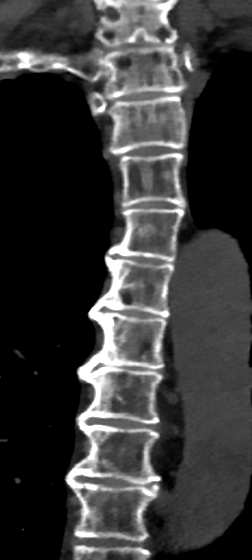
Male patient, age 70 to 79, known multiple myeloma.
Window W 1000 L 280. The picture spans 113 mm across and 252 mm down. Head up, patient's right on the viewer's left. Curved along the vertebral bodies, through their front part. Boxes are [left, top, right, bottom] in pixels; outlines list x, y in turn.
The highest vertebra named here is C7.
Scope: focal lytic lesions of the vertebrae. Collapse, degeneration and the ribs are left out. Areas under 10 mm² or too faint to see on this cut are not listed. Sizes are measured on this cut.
Coronal reconstruction of a spine CT, 40 keV virtual monoenergetic image; unenhanced low-dose dual-energy scan.
Vertebrae in view: C7 to T10.
Spine lesions on this image:
| Finding | Size | Location |
|---|---|---|
| osteolytic lesion | 0.8 x 0.7 cm | [102, 7, 119, 21] |
| osteolytic lesion | 0.6 x 0.5 cm | [103, 31, 115, 41] |
| osteolytic lesion | 0.8 x 0.6 cm | [155, 27, 171, 40] |
| osteolytic lesion | 0.5 x 0.3 cm | [117, 78, 123, 88] |
| osteolytic lesion | 0.7 x 0.5 cm | seen as 2 separate areas, of which the first was measured, [118, 57, 130, 68] and [152, 53, 160, 61] |
| osteolytic lesion | 1.1 x 0.4 cm | [166, 59, 178, 82] |
| osteolytic lesion | 0.6 x 0.3 cm | [141, 112, 147, 123] |
| osteolytic lesion | 0.6 x 0.3 cm | [155, 106, 167, 113] |
| osteolytic lesion | 1.4 x 0.7 cm | [128, 164, 143, 194] |
| osteolytic lesion | 1.4 x 0.7 cm | [151, 161, 165, 190] |
| osteolytic lesion | 2.6 x 1.4 cm | outline [152, 214, 176, 215, 176, 220, 171, 226, 173, 233, 167, 240, 166, 246, 163, 249, 130, 249, 135, 238, 147, 240, 155, 234, 158, 234, 163, 238, 165, 237, 163, 230, 157, 230, 151, 222] |
| osteolytic lesion | 0.5 x 0.4 cm | [146, 284, 154, 294] |
| osteolytic lesion | 1.1 x 0.8 cm | [133, 337, 152, 359] |
| osteolytic lesion | 2.1 x 1.6 cm | [111, 373, 147, 414] |
| osteolytic lesion | 2.0 x 1.5 cm | outline [112, 435, 125, 436, 124, 442, 117, 450, 117, 456, 121, 460, 127, 458, 132, 462, 134, 461, 138, 446, 143, 446, 143, 458, 137, 468, 132, 467, 127, 471, 124, 471, 119, 469, 113, 462, 100, 457, 101, 446] |
| osteolytic lesion | 1.7 x 1.4 cm | [102, 499, 132, 531] |
| osteolytic lesion | partly visible | [107, 552, 132, 559] |